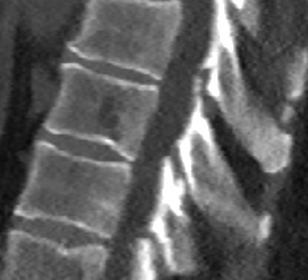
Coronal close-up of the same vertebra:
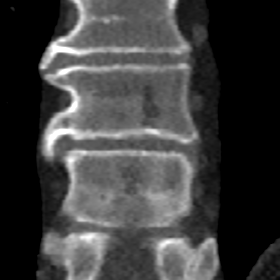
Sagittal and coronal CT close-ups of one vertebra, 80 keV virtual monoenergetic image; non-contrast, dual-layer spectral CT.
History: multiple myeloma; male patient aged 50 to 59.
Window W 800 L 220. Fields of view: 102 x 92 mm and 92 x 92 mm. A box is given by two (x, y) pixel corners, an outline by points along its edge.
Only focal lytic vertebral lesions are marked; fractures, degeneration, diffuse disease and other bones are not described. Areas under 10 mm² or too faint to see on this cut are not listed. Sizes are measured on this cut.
The pictures show the thoracic spine.
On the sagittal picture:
| Label | Size on this cut | Position |
|---|---|---|
| focal lytic lesion | 14 x 6 mm | outline (106, 98) (113, 102) (111, 112) (116, 115) (114, 129) (119, 133) (118, 140) (109, 136) (108, 131) (97, 118) (100, 106) |
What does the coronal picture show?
| Finding | Size | Location |
|---|---|---|
| focal lytic lesion | 13 x 6 mm | outline (147, 87) (153, 93) (153, 102) (159, 108) (159, 114) (151, 120) (151, 125) (144, 126) (145, 113) (142, 104) |
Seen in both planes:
Sagittal (97, 98)-(119, 140) matches coronal (142, 87)-(159, 126); AP 7 mm, transverse 6 mm, craniocaudal 14 mm.